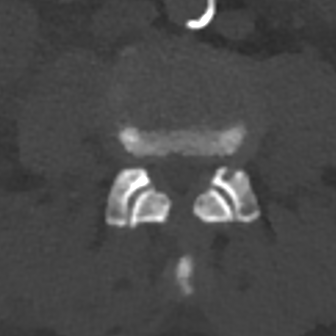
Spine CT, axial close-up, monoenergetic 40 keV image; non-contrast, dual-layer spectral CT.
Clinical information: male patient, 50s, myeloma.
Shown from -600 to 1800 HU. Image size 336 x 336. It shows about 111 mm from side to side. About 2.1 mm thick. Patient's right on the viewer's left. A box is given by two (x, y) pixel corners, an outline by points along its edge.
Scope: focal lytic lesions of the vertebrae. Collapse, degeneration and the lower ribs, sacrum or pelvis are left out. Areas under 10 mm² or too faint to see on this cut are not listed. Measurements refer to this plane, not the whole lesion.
The slice lies in the lumbar spine.
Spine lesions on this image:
No lytic lesion is recorded on this cut.